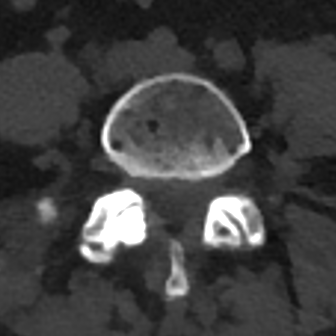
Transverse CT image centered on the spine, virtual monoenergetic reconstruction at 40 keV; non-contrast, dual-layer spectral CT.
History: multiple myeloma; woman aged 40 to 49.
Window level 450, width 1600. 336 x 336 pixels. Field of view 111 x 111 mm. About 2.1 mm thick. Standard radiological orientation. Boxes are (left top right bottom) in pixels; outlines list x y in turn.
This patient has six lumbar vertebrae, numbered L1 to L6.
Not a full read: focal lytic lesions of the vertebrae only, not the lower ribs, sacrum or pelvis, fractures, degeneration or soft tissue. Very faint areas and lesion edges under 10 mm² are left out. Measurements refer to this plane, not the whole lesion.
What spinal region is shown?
The slice lies in the lumbar spine.
Vertebra: (98 73 248 296).
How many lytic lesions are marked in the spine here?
One focal lytic lesion.
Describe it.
- Focal lytic lesion, 4 x 3 mm, at (148 120 156 131).